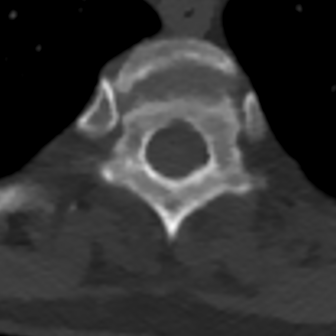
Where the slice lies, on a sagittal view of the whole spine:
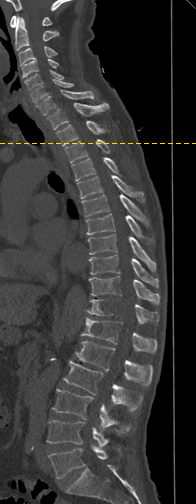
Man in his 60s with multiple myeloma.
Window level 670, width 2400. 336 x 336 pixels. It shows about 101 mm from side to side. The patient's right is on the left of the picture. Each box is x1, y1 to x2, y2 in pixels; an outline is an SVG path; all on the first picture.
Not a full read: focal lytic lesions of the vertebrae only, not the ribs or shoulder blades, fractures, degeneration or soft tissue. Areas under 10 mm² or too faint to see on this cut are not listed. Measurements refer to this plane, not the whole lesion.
Top picture: axial CT slice, enlarged on the vertebra, virtual monoenergetic reconstruction at 40 keV; low-dose technique without contrast.
The slice cuts parts of T2 and T3.
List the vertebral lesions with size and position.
No lytic lesion is recorded on this cut.